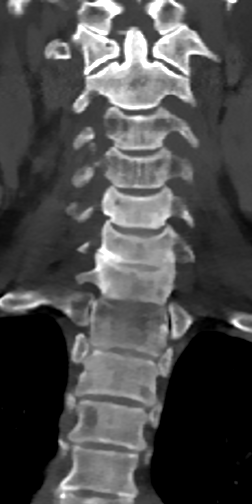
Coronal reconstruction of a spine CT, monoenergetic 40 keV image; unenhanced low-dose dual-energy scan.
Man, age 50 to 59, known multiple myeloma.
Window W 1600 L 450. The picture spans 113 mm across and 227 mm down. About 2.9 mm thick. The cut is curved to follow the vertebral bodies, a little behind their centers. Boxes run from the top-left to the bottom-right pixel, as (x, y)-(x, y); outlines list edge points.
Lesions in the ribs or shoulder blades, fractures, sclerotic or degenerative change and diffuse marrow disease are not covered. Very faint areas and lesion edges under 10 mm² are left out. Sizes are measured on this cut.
Vertebrae in view: C1 to T5.
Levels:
C1: (45, 24)-(212, 74); C2: (73, 27)-(192, 112); C3: (73, 107)-(197, 149); C4: (73, 147)-(192, 188); C5: (67, 186)-(193, 228); C6: (78, 221)-(194, 265); C7: (76, 254)-(174, 304); T1: (91, 299)-(168, 356); T2: (76, 350)-(157, 404); T3: (68, 400)-(146, 449); T4: (59, 446)-(137, 496); T5: (60, 495)-(133, 503)
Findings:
12 mm osteolytic lesion, at (95, 119)-(118, 134). 6 mm osteolytic lesion, at (154, 119)-(166, 128). Osteolytic lesion, 6 mm, at (98, 308)-(111, 313). 10 mm osteolytic lesion, at (136, 315)-(153, 330). 10 mm osteolytic lesion, at (84, 406)-(96, 427).
Summary: five osteolytic lesions.